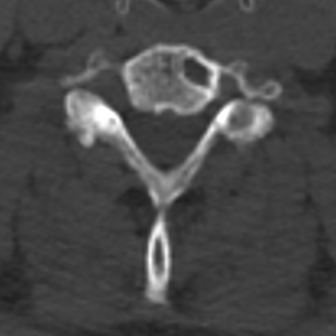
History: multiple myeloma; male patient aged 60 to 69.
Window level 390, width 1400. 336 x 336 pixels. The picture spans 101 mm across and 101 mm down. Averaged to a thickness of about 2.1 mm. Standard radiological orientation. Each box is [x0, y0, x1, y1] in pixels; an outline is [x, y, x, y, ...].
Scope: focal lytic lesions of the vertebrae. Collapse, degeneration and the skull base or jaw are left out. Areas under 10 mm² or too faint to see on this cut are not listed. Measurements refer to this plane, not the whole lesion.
Spine CT, axial close-up, conventional image; low-dose, no contrast.
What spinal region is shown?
The slice lies in the cervical spine.
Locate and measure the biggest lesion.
10 x 5 mm lytic lesion, at [184, 60, 208, 84].